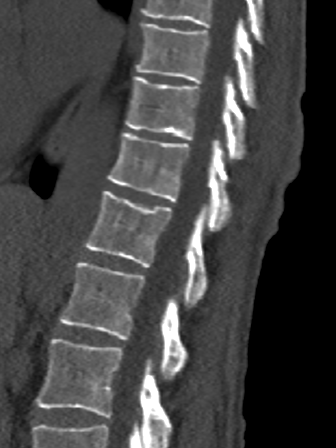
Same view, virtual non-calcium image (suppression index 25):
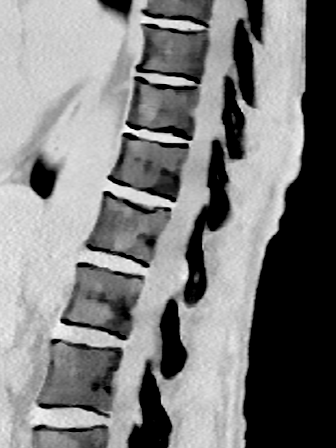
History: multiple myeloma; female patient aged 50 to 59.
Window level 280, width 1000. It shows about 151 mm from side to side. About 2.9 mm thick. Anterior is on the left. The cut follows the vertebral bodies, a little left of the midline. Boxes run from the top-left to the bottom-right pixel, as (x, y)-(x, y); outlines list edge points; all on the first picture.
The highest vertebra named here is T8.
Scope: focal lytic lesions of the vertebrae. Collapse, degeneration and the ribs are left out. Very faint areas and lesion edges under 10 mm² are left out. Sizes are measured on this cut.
First image: sagittal CT reformat of the spine, standard (polyenergetic) image; low-dose technique without contrast.
Levels shown: T8 to L3.
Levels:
T8: (143, 0)-(264, 39); T9: (136, 20)-(255, 103); T10: (126, 77)-(244, 158); T11: (108, 134)-(229, 230); T12: (86, 192)-(207, 306); L1: (61, 262)-(185, 378); L2: (37, 338)-(171, 447); L3: (32, 425)-(142, 447)
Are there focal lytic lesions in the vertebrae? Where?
- 10 mm focal osteolytic lesion, at (139, 101)-(159, 119).